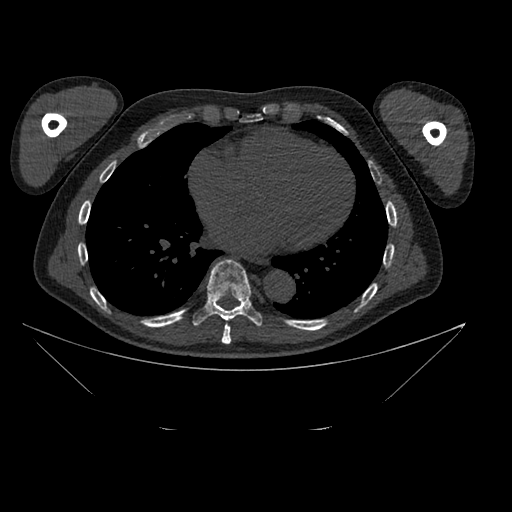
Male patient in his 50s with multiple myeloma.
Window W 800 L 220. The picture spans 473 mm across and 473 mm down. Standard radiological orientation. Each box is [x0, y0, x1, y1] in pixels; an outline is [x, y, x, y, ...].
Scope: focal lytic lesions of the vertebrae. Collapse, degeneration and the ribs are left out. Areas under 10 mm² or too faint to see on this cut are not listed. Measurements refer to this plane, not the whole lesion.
Transverse CT image of the body, conventional reconstruction; low-dose technique without contrast.
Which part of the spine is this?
Region: thoracic spine.
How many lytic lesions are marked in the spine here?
Four focal osteolytic lesions.
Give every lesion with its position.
- 4 by 4 mm focal osteolytic lesion, at [215, 273, 218, 277].
- 10 by 6 mm focal osteolytic lesion, at [221, 263, 229, 271]; about 70 HU inside.
- 11 by 8 mm focal osteolytic lesion, in 2 parts (size of the first), [226, 274, 237, 283] and [222, 288, 231, 297]; about 50 HU inside.
- 7 by 3 mm focal osteolytic lesion, at [238, 273, 242, 278].